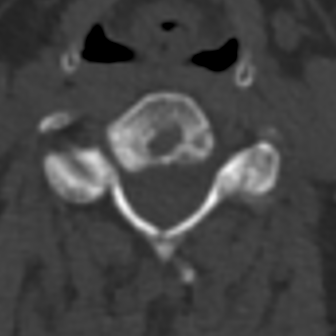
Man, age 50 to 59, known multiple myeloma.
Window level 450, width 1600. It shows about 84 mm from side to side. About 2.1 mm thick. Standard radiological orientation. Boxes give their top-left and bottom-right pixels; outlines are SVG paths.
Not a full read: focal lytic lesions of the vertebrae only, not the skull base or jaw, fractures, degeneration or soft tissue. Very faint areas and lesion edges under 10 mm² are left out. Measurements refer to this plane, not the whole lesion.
Axial CT slice, enlarged on the vertebra, standard (polyenergetic) image; unenhanced low-dose dual-energy scan.
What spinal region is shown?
Region: cervical spine.
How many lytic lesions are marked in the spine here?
One focal osteolytic lesion.
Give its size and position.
- 10 by 5 mm focal osteolytic lesion, at x1=148 y1=126 x2=181 y2=155.